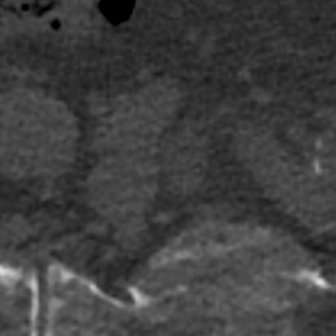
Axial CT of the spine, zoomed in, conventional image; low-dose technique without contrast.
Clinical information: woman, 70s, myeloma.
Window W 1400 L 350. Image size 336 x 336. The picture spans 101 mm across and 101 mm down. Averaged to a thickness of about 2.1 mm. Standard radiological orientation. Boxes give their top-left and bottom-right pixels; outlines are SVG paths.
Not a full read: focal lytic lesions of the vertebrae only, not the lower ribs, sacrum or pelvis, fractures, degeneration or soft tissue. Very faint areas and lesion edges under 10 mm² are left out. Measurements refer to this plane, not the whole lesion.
Region: lumbar spine.
Level: L5.
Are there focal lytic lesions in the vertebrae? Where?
No lytic lesion is recorded on this cut.